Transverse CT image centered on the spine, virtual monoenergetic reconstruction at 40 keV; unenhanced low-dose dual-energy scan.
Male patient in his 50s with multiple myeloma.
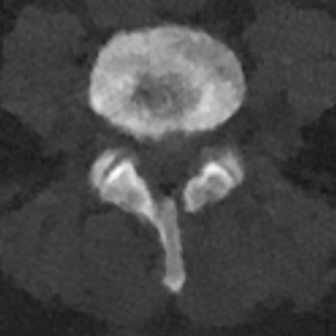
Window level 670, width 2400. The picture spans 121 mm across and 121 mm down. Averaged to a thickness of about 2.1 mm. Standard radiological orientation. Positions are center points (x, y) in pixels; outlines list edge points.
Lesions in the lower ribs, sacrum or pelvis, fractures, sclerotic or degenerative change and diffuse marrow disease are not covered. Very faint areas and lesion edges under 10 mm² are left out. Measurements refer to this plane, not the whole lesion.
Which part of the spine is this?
The slice lies in the lumbar spine.
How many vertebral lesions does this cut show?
No lytic lesion is recorded on this cut.